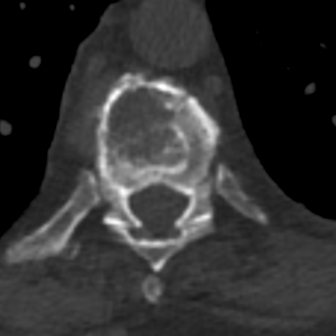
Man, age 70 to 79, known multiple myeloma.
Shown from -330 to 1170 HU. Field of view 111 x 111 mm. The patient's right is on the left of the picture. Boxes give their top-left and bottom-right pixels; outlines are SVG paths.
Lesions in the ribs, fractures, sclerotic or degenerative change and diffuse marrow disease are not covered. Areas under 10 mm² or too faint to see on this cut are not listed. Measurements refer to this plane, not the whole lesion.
Axial CT of the spine, zoomed in, standard (polyenergetic) image; non-contrast, dual-layer spectral CT.
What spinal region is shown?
Region: thoracic spine.
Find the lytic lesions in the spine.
2.0 x 1.4 cm focal lytic lesion, outline M137 88H145L155 100L156 106L167 112L168 117L162 121L154 120L143 133L136 132L131 137L116 140L114 136L117 133L110 128L115 105L122 97L133 94Z.